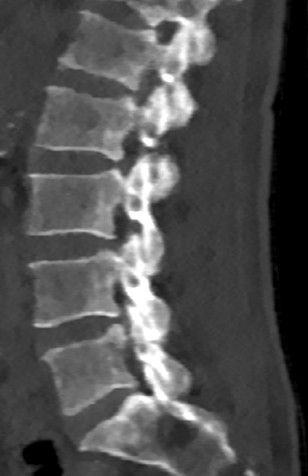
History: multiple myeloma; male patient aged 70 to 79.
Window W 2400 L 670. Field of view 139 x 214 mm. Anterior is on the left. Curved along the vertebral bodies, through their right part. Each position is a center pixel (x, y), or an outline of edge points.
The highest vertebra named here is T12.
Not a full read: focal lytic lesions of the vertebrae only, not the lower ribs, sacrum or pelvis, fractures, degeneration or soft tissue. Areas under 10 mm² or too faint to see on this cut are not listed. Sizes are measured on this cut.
Sagittal reconstruction of a spine CT, 40 keV virtual monoenergetic image; non-contrast, dual-layer spectral CT.
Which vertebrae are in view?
Levels shown: T12 to L5.
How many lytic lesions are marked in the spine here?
One focal osteolytic lesion.
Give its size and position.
- 1.1 x 0.6 cm focal osteolytic lesion, in 2 parts (size of the first), center (52, 277) and center (58, 296).